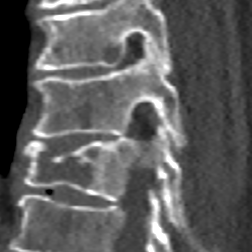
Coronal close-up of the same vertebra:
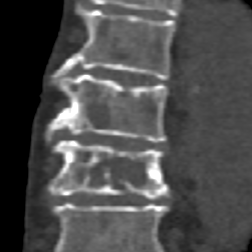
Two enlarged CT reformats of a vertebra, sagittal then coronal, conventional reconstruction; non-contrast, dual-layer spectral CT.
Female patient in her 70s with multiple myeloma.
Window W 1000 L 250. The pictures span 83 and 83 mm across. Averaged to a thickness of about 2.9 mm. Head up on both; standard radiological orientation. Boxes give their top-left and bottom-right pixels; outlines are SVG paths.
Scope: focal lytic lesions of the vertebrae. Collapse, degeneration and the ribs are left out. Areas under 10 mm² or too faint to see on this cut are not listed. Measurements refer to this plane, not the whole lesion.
Region: thoracic spine.
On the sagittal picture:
| Label | Size on this cut | Position |
|---|---|---|
| osteolytic lesion | 6 x 4 mm | x1=105 y1=43 x2=118 y2=61 |
| osteolytic lesion | 9 x 6 mm | x1=75 y1=103 x2=92 y2=129 |
| osteolytic lesion | 20 x 10 mm, about 50 HU inside | x1=37 y1=152 x2=92 y2=185 |
| osteolytic lesion | 8 x 4 mm | x1=57 y1=212 x2=71 y2=233 |
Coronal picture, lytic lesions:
| Finding | Size | Location |
|---|---|---|
| osteolytic lesion | 10 x 7 mm, about 40 HU inside | x1=87 y1=102 x2=109 y2=129 |
| osteolytic lesion | 7 x 5 mm | x1=140 y1=97 x2=157 y2=113 |
| osteolytic lesion | 22 x 11 mm, about 50 HU inside | in 2 parts (size of the first), x1=78 y1=153 x2=145 y2=189 and x1=78 y1=152 x2=89 y2=161 |
| osteolytic lesion | 6 x 3 mm | x1=99 y1=212 x2=109 y2=227 |
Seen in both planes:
The lesion at x1=75 y1=103 x2=92 y2=129 (sagittal) is the one at x1=87 y1=102 x2=109 y2=129 (coronal): 6 mm front to back, 7 mm side to side, 9 mm tall.
Sagittal x1=57 y1=212 x2=71 y2=233 matches coronal x1=99 y1=212 x2=109 y2=227; AP 5 mm, transverse 3 mm, craniocaudal 7 mm.